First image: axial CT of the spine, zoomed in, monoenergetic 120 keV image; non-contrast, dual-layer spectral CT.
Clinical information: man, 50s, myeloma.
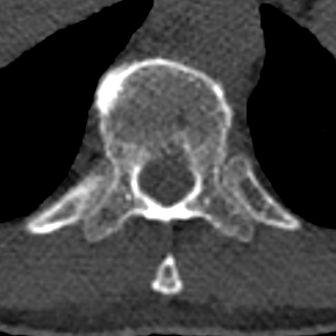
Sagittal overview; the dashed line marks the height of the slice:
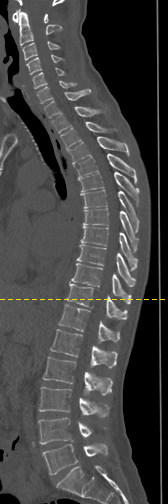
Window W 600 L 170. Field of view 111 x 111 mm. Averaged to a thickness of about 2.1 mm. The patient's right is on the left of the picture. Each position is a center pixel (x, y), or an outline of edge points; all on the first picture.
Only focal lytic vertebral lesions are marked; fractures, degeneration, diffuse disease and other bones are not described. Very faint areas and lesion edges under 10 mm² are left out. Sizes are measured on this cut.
The slice cuts parts of T10 and T11.
Lesions:
- Osteolytic lesion, 5 x 3 mm, at center (181, 121).